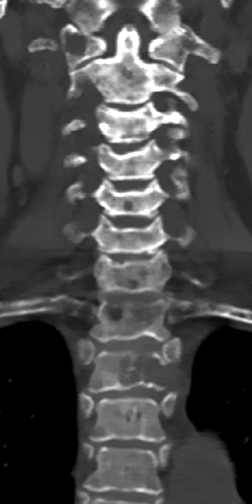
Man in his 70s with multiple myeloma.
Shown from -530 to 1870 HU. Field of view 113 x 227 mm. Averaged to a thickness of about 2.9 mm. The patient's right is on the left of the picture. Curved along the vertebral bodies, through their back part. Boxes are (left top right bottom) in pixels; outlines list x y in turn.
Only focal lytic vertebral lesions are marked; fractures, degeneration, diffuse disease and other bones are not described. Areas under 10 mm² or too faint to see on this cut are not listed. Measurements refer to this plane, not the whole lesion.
Coronal reconstruction of a spine CT, virtual monoenergetic reconstruction at 40 keV; non-contrast, dual-layer spectral CT.
Levels shown: C1 to T5.
Levels:
C1: (29 24 221 70)
C2: (68 25 197 109)
C3: (63 103 186 141)
C4: (65 128 191 179)
C5: (66 168 188 217)
C6: (65 215 194 253)
C7: (64 250 208 292)
T1: (90 299 169 341)
T2: (88 351 164 392)
T3: (90 398 165 441)
T4: (85 447 162 494)
T5: (90 499 148 503)
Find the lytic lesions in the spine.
[{"label": "lytic lesion", "size": "11 x 9 mm", "location": "(66 35 86 54)"},
{"label": "lytic lesion", "size": "4 x 3 mm", "location": "(124 202 132 209)"},
{"label": "lytic lesion", "size": "6 x 5 mm", "location": "(109 308 122 319)"},
{"label": "lytic lesion", "size": "16 x 12 mm", "location": "(131 357 162 384)"}]